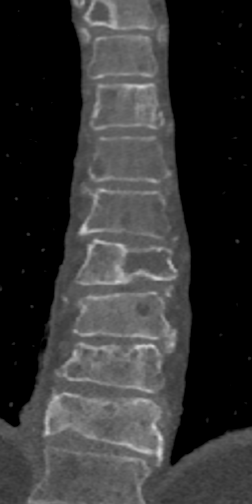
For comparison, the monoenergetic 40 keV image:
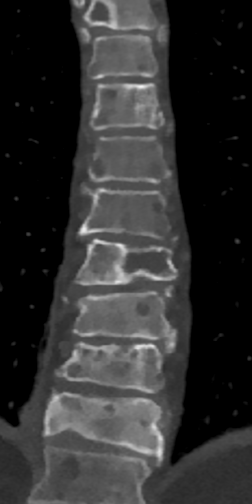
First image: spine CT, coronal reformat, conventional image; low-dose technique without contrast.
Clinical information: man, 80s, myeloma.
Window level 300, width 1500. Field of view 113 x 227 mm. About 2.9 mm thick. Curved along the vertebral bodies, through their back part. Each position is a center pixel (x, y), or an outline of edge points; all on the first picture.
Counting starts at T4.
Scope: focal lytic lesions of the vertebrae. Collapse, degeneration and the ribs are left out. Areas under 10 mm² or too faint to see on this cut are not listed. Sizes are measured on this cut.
Vertebrae in view: T4 to L1.
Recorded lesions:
Focal osteolytic lesion, 1.0 x 0.8 cm, at center (99, 11).
Focal osteolytic lesion, 0.7 x 0.5 cm, at center (97, 167).
Focal osteolytic lesion, 0.7 x 0.5 cm, at center (154, 170).
Focal osteolytic lesion, 0.5 x 0.4 cm, at center (157, 208).
Focal osteolytic lesion, 2.1 x 1.0 cm, outline (150, 251) (163, 251) (168, 255) (165, 260) (165, 271) (155, 273) (145, 268) (138, 268) (132, 271) (126, 271) (124, 269) (126, 257) (130, 253) (146, 253).
Focal osteolytic lesion, 0.6 x 0.5 cm, at center (143, 309).
Focal osteolytic lesion, 1.1 x 1.0 cm, outline (66, 458) (74, 458) (79, 470) (79, 474) (76, 477) (66, 481) (59, 476) (57, 472) (61, 468) (61, 463).